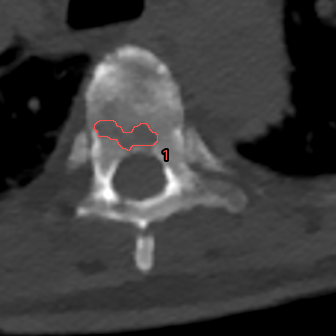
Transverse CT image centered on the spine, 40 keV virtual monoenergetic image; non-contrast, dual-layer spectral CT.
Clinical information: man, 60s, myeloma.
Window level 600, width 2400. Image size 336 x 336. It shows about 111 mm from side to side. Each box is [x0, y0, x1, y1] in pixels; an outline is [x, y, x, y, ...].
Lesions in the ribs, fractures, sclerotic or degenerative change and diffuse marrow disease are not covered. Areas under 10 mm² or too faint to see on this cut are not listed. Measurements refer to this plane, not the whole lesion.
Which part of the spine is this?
The slice lies in the thoracic spine.
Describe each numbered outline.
1. 21 mm focal lytic lesion, outline [100, 121, 114, 122, 123, 133, 131, 133, 135, 127, 145, 124, 156, 135, 156, 140, 152, 144, 132, 144, 128, 149, 123, 147, 116, 138, 99, 135, 95, 125].